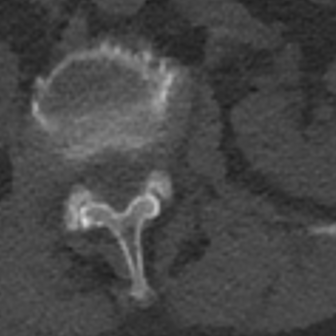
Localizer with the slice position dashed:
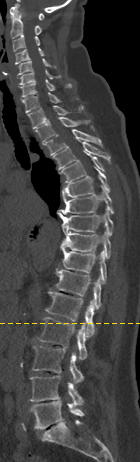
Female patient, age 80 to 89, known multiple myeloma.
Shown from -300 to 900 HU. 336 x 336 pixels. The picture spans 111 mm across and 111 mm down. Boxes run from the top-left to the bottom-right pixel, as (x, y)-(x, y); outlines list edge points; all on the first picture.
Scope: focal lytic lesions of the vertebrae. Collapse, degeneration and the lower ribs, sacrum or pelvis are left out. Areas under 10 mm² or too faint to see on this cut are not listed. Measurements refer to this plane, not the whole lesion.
Top picture: axial CT slice, enlarged on the vertebra, monoenergetic 80 keV image; non-contrast, dual-layer spectral CT.
The slice cuts parts of L1 and L2.
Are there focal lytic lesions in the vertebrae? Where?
No lytic lesion was outlined on this cut.